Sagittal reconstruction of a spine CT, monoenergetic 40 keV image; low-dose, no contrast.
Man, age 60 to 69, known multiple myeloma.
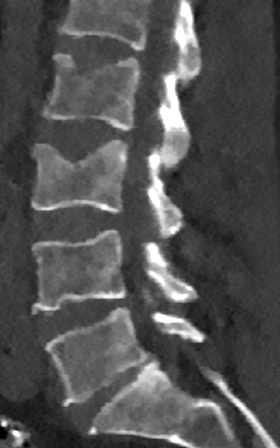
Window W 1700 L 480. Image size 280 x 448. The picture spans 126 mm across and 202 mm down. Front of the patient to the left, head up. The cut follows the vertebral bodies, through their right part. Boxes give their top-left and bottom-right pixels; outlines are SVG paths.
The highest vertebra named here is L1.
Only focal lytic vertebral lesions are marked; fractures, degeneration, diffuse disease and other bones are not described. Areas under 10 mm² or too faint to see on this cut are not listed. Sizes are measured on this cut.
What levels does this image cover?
Levels shown: L1 to L5.
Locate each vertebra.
L1: x1=60 y1=0 x2=200 y2=82; L2: x1=43 y1=54 x2=189 y2=167; L3: x1=32 y1=141 x2=183 y2=235; L4: x1=32 y1=231 x2=196 y2=309; L5: x1=45 y1=308 x2=202 y2=404
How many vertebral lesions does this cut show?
Three focal osteolytic lesions.
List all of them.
- 1.0 x 0.6 cm focal osteolytic lesion, at x1=121 y1=25 x2=139 y2=39.
- 1.4 x 0.6 cm focal osteolytic lesion, at x1=62 y1=247 x2=92 y2=260.
- 0.8 x 0.3 cm focal osteolytic lesion, in 2 parts (size of the first), x1=93 y1=327 x2=109 y2=333 and x1=128 y1=347 x2=139 y2=356.